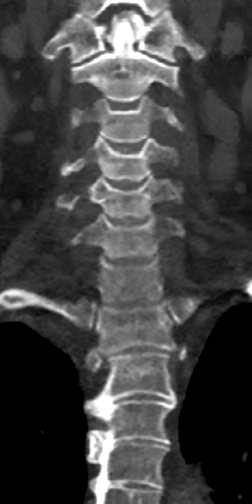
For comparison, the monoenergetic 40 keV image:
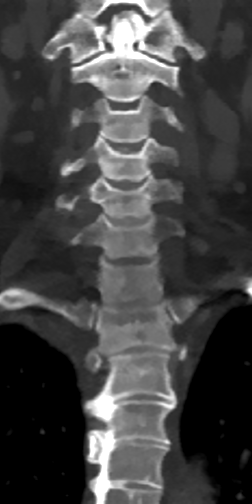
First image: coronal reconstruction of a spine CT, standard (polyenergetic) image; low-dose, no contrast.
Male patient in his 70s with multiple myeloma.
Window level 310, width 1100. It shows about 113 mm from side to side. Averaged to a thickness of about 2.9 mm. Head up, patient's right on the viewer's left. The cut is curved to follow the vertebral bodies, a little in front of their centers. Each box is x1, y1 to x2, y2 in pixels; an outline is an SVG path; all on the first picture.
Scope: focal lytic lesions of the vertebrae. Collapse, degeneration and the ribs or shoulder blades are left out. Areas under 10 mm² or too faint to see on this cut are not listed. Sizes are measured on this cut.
The image shows C1 to T5.
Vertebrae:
C1: x1=42 y1=11 x2=205 y2=62; C2: x1=70 y1=17 x2=179 y2=101; C3: x1=70 y1=96 x2=180 y2=142; C4: x1=62 y1=137 x2=176 y2=181; C5: x1=56 y1=176 x2=182 y2=218; C6: x1=70 y1=214 x2=184 y2=258; C7: x1=98 y1=257 x2=162 y2=302; T1: x1=96 y1=305 x2=176 y2=353; T2: x1=92 y1=353 x2=176 y2=408; T3: x1=94 y1=400 x2=173 y2=443; T4: x1=94 y1=443 x2=167 y2=487; T5: x1=94 y1=485 x2=160 y2=503
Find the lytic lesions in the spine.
Focal osteolytic lesion, partly shown, at x1=107 y1=490 x2=126 y2=503.
Summary: one focal osteolytic lesion.